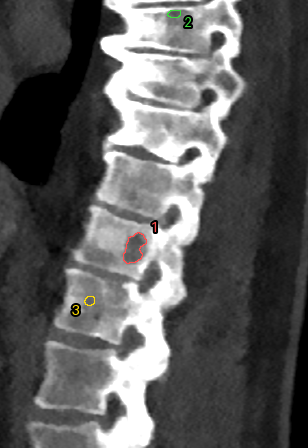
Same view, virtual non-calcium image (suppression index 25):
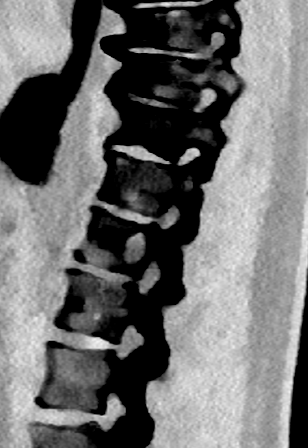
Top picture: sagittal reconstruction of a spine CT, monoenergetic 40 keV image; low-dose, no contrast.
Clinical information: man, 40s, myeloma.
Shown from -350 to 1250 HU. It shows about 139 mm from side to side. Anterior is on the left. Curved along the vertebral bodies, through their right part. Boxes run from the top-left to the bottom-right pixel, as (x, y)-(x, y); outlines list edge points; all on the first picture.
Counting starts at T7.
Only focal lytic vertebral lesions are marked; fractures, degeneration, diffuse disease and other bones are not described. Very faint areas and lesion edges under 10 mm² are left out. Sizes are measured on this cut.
Vertebrae in view: T7 to L3.
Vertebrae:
T7: (112, 0)-(235, 3)
T8: (102, 0)-(240, 56)
T9: (105, 45)-(242, 116)
T10: (109, 91)-(225, 181)
T11: (96, 151)-(203, 244)
T12: (74, 206)-(186, 306)
L1: (55, 269)-(169, 378)
L2: (35, 341)-(151, 447)
L3: (27, 417)-(128, 447)
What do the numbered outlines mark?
1. Focal lytic lesion, 14 x 8 mm, at (124, 233)-(145, 262).
2. Focal lytic lesion, 5 x 2 mm, at (168, 11)-(179, 16).
3. Focal lytic lesion, 4 x 3 mm, at (85, 297)-(93, 304).